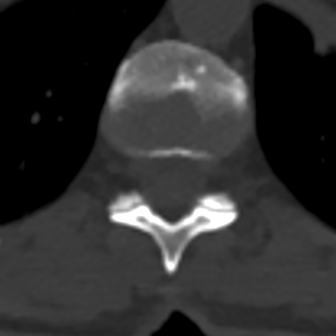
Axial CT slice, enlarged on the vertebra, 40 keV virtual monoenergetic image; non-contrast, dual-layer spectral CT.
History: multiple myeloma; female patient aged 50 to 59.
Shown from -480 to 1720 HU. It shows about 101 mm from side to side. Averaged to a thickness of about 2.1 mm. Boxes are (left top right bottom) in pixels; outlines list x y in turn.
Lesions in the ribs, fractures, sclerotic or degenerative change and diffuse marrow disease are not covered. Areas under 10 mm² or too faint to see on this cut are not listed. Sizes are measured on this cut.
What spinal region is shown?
Thoracic spine.
Levels in the slice: T11 and T12.
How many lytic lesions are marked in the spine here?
No lytic lesion was outlined on this cut.